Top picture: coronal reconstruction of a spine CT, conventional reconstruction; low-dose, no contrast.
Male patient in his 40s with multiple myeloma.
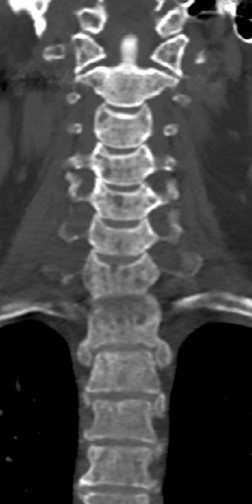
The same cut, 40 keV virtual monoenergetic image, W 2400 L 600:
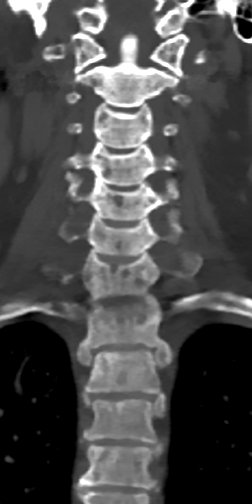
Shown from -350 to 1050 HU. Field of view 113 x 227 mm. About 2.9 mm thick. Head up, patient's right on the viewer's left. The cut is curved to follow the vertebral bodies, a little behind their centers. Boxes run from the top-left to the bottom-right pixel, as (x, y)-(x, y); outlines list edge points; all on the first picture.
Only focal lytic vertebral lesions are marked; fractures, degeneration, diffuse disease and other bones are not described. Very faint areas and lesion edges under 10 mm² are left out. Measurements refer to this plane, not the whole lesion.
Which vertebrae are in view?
Vertebrae in view: C1 to T5.
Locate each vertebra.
C1: (42, 34)-(204, 76)
C2: (66, 38)-(189, 106)
C3: (68, 104)-(178, 148)
C4: (66, 142)-(176, 185)
C5: (66, 174)-(178, 220)
C6: (60, 216)-(183, 255)
C7: (62, 251)-(202, 298)
T1: (86, 296)-(161, 347)
T2: (86, 350)-(159, 392)
T3: (84, 400)-(156, 442)
T4: (79, 445)-(152, 487)
T5: (84, 491)-(148, 503)
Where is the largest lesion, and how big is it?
Lytic lesion, 7 x 4 mm, at (109, 196)-(122, 205).